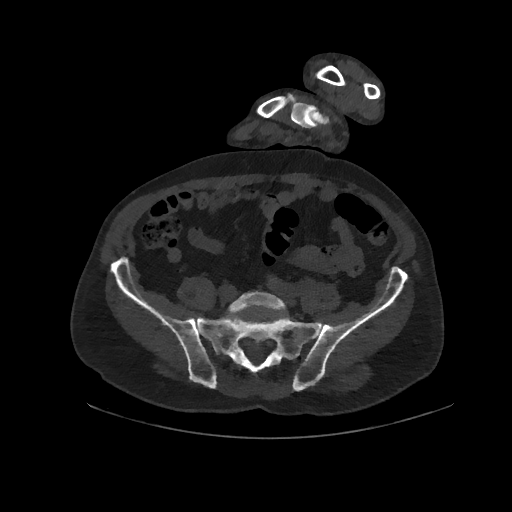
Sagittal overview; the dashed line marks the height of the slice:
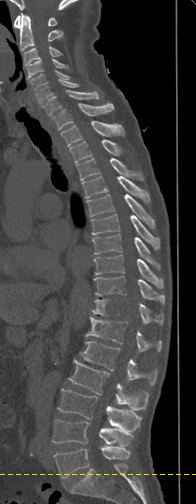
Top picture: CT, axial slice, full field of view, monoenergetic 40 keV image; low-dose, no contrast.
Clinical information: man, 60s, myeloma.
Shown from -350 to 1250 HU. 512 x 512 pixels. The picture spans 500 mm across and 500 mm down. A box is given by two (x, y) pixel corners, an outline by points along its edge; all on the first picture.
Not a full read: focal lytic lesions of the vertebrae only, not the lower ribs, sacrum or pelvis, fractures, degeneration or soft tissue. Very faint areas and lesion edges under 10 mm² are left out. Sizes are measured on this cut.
Level: L5.
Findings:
No focal lytic lesion is marked on this image.